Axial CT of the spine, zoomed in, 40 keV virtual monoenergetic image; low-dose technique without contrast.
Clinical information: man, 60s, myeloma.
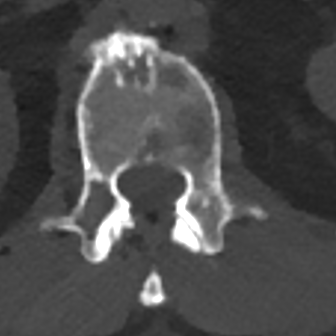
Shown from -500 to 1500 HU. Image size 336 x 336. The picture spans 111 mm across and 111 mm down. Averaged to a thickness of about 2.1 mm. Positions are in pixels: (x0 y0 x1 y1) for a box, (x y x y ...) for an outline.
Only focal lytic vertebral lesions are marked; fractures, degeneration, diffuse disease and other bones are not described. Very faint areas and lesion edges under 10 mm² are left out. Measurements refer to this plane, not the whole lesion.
Thoracic and lumbar spine.
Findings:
Lytic lesion, 1.9 x 0.9 cm, outline (94 182 104 185 113 197 113 205 98 221 92 231 92 238 88 239 87 232 79 224 79 220 84 215 92 192 90 186). 0.9 x 0.7 cm lytic lesion, at (126 58 146 82). 0.6 x 0.3 cm lytic lesion, at (147 134 157 149). Lytic lesion, 0.9 x 0.5 cm, at (159 69 184 87).
Summary: four lytic lesions. The largest measures 1.9 x 0.9 cm.